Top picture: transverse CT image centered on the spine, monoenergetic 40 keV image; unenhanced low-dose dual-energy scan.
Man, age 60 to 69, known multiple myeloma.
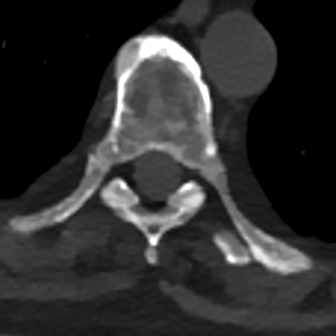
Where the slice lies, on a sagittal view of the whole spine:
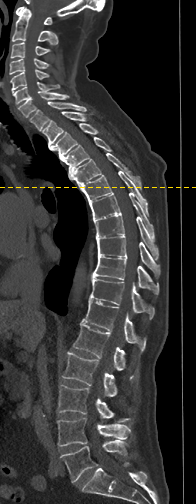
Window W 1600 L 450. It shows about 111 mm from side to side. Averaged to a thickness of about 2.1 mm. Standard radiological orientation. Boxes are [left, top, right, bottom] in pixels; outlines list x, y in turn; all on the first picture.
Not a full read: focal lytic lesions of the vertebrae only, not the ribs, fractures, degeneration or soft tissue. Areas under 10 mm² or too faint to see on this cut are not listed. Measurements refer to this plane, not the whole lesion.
Levels in the slice: T6 and T7.
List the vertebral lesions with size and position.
No focal lytic lesion is marked on this image.